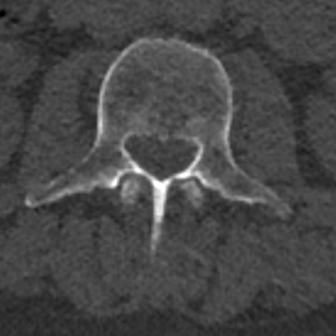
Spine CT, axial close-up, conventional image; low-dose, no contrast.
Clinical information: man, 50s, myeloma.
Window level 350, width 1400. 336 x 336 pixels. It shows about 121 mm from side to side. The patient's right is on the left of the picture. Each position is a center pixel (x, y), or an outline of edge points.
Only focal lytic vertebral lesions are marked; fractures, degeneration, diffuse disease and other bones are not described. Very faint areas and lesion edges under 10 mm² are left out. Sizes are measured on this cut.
Region: lumbar spine.
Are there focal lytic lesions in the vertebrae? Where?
- Lytic lesion, 14 by 10 mm, at center (131, 83); about 20 HU inside.